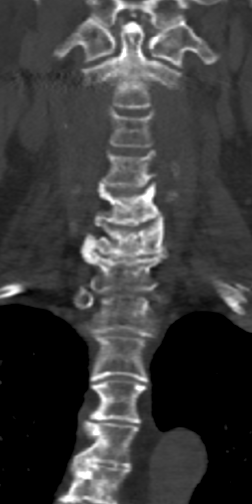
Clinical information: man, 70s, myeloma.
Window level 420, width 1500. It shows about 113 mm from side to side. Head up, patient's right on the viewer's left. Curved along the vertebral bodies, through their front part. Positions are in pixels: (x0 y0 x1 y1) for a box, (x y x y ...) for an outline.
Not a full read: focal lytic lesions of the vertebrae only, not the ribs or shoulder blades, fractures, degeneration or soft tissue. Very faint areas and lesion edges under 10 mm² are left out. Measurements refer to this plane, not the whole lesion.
Coronal reconstruction of a spine CT, conventional reconstruction; unenhanced low-dose dual-energy scan.
Vertebrae in view: C1 to T5.
Findings:
| Label | Size on this cut | Position |
|---|---|---|
| lytic lesion | 0.4 x 0.3 cm | (116 269 122 277) |